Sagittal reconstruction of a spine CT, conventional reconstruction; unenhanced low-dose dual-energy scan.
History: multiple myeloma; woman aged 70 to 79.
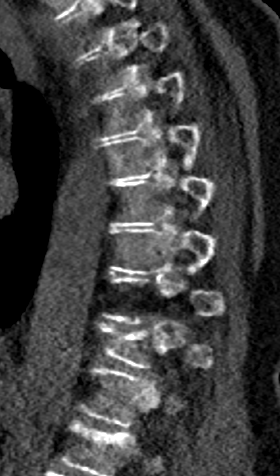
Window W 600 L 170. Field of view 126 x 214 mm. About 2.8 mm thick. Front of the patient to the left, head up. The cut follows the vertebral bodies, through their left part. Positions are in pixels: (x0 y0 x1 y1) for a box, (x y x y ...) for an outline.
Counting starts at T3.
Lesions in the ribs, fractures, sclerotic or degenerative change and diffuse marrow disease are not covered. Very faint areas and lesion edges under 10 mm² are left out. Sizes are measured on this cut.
Levels shown: T3 to L1.
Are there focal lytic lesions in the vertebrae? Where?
No lytic lesion was outlined on this cut.